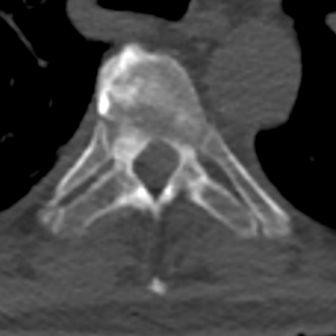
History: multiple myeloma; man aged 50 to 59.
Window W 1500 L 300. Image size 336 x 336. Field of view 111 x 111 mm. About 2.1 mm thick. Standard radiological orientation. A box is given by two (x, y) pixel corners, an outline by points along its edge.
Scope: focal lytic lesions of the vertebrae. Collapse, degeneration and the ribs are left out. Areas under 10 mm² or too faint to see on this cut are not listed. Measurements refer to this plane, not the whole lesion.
Transverse CT image centered on the spine, conventional image; low-dose, no contrast.
Thoracic spine.
The slice cuts parts of T4 and T5.
Findings:
No focal lytic lesion is marked on this image.